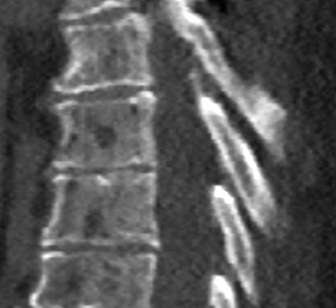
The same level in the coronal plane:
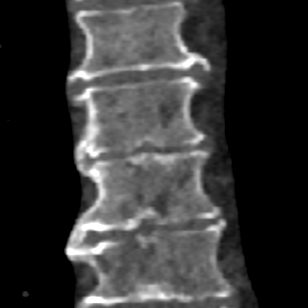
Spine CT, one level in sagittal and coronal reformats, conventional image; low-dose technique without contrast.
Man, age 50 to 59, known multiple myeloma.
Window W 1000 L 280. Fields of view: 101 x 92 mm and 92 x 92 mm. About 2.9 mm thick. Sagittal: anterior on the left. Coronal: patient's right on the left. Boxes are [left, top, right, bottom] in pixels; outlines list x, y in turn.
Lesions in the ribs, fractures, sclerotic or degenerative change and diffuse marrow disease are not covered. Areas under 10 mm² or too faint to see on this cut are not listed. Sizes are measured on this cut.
Region: thoracic spine.
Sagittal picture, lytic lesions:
| Label | Size on this cut | Position |
|---|---|---|
| focal osteolytic lesion | 14 x 4 mm | outline [108, 32, 119, 38, 116, 59, 110, 62, 115, 76, 105, 76, 102, 72, 103, 59, 110, 53] |
| focal osteolytic lesion | 11 x 6 mm, mean about 30 HU | [88, 115, 116, 148] |
| focal osteolytic lesion | 5 x 3 mm | [65, 180, 77, 192] |
| focal osteolytic lesion | 9 x 6 mm, mean about 30 HU | [85, 209, 106, 238] |
| focal osteolytic lesion | partly visible, mean about 40 HU | outline [73, 274, 80, 278, 80, 296, 74, 307, 63, 307, 64, 300, 53, 298, 51, 294, 64, 291, 65, 283] |
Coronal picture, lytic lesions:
| Finding | Size | Location |
|---|---|---|
| focal osteolytic lesion | 6 x 3 mm | [145, 47, 163, 58] |
| focal osteolytic lesion | 9 x 5 mm | [158, 99, 180, 125] |
| focal osteolytic lesion | 8 x 5 mm | [151, 189, 171, 215] |
| focal osteolytic lesion | 5 x 4 mm | [177, 171, 189, 185] |
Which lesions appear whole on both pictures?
Sagittal [102, 32, 119, 76] matches coronal [145, 47, 163, 58]; AP 5 mm, transverse 6 mm, craniocaudal 13 mm.
Sagittal [88, 115, 116, 148] matches coronal [158, 99, 180, 125]; AP 8 mm, transverse 7 mm, craniocaudal 10 mm.
Sagittal [85, 209, 106, 238] matches coronal [151, 189, 171, 215]; AP 6 mm, transverse 6 mm, craniocaudal 9 mm.